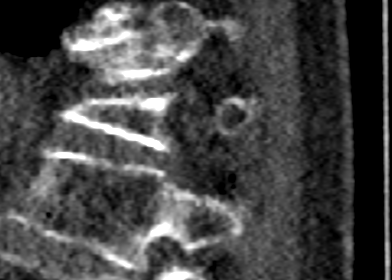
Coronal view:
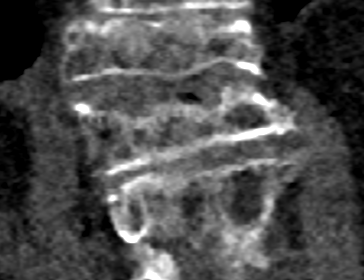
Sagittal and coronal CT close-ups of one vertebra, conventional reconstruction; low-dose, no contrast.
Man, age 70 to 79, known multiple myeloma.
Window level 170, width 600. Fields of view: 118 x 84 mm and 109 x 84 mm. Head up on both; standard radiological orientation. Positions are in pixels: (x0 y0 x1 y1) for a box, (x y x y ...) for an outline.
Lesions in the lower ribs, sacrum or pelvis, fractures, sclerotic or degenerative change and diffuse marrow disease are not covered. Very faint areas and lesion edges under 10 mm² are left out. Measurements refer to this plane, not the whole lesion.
The pictures show the thoracic and lumbar spine.
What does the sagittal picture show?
10 mm focal osteolytic lesion, in 2 parts (size of the first), (125 109 152 133) and (100 111 116 121). Focal osteolytic lesion, 27 mm, in 2 parts (size of the first), outline (99 170 105 172 106 184 128 175 154 179 156 190 146 203 149 223 131 223 125 214 114 222 117 234 109 240 99 241 83 235 79 228 85 219 82 200) and (53 215 68 229). Partly shown focal osteolytic lesion, at (17 269 38 279).
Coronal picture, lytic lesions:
Focal osteolytic lesion, 6 mm, at (69 53 87 72). 7 mm focal osteolytic lesion, at (111 53 129 68). 6 mm focal osteolytic lesion, at (209 39 224 55). 7 mm focal osteolytic lesion, at (157 121 178 140). Focal osteolytic lesion, 5 mm, at (199 125 214 134). Focal osteolytic lesion, 13 mm, at (225 105 266 128). Focal osteolytic lesion, 17 mm, at (232 169 263 224).